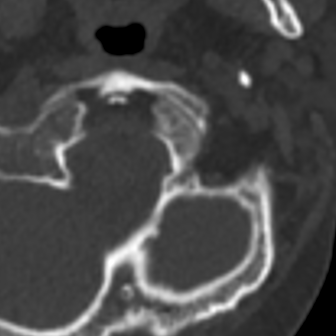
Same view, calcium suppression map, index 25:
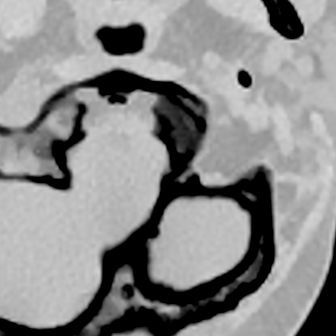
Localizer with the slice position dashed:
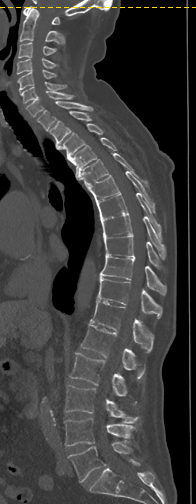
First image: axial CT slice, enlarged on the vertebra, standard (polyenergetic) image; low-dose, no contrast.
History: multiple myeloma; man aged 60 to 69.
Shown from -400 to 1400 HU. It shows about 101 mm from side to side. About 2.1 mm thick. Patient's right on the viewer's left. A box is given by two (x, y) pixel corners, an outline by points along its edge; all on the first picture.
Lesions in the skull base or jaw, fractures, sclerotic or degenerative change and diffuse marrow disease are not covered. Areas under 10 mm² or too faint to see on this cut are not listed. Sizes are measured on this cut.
Level: C1.
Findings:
No lytic lesion is recorded on this cut.